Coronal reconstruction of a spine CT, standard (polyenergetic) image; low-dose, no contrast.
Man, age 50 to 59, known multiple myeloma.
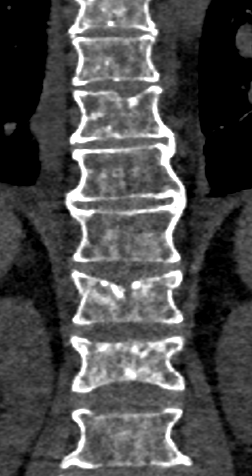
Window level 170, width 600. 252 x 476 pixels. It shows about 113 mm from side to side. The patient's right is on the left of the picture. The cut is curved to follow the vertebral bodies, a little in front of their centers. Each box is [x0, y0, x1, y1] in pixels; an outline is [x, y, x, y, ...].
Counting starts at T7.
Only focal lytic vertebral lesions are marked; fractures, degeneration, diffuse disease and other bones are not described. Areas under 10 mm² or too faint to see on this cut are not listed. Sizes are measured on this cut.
Vertebrae in view: T7 to L2.
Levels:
T7: [70, 0, 154, 32]; T8: [72, 36, 158, 84]; T9: [71, 87, 173, 141]; T10: [68, 143, 184, 201]; T11: [68, 199, 184, 261]; T12: [72, 271, 181, 324]; L1: [70, 337, 184, 392]; L2: [62, 408, 190, 467]
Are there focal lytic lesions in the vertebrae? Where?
Lytic lesion, 6 x 4 mm, at [126, 5, 135, 16].
Lytic lesion, 20 x 12 mm, outline [119, 44, 128, 47, 129, 49, 137, 47, 142, 52, 142, 58, 139, 60, 141, 71, 137, 76, 131, 75, 131, 66, 116, 63, 113, 56, 109, 56, 106, 52, 102, 51, 103, 49]; attenuation near 60 HU.
Lytic lesion, 17 x 9 mm, seen as 3 separate areas, of which the first was measured, outline [147, 93, 151, 94, 148, 108, 152, 115, 149, 119, 156, 123, 153, 126, 147, 124, 139, 129, 138, 122, 142, 119, 142, 113, 136, 109, 136, 107, 140, 99], outline [108, 114, 111, 117, 115, 115, 122, 117, 126, 128, 121, 132, 117, 131, 113, 128, 115, 122, 111, 120, 106, 125, 94, 124, 90, 131, 87, 130, 94, 121, 100, 117, 105, 117] and [83, 96, 97, 113]; attenuation near 70 HU.
Lytic lesion, 43 x 20 mm, outline [115, 153, 133, 157, 131, 175, 145, 180, 150, 179, 149, 173, 152, 169, 144, 161, 149, 157, 155, 158, 176, 186, 167, 184, 160, 192, 133, 192, 128, 196, 115, 196, 118, 189, 125, 187, 125, 181, 120, 178, 105, 180, 107, 173, 113, 176, 123, 174, 121, 167, 111, 167, 102, 169, 97, 175, 100, 190, 97, 193, 86, 193, 89, 188, 87, 178, 91, 170, 85, 165, 85, 157, 99, 155, 97, 157, 100, 160, 112, 160]; attenuation near 50 HU.
Lytic lesion, 28 x 13 mm, seen as 4 separate areas, of which the first was measured, outline [165, 212, 170, 213, 169, 220, 164, 231, 159, 232, 160, 237, 153, 235, 157, 234, 158, 231, 143, 231, 134, 237, 134, 241, 116, 243, 115, 241, 118, 239, 118, 229, 120, 226, 111, 224, 113, 217, 134, 217, 135, 222, 128, 229, 145, 229, 147, 215], outline [94, 213, 101, 214, 101, 222, 105, 225, 101, 235, 101, 244, 107, 248, 107, 255, 103, 255, 102, 251, 96, 245, 92, 245, 87, 238, 87, 222], [160, 246, 171, 259] and [83, 247, 92, 256]; attenuation near 60 HU.
Lytic lesion, 7 x 4 mm, at [94, 282, 108, 293].
Lytic lesion, 5 x 3 mm, at [162, 373, 173, 380].
Lytic lesion, 25 x 18 mm, seen as 2 separate areas, of which the first was measured, outline [82, 415, 87, 415, 90, 418, 92, 422, 90, 428, 95, 431, 99, 431, 100, 427, 111, 419, 119, 418, 123, 422, 123, 425, 118, 428, 118, 432, 111, 436, 113, 442, 104, 442, 101, 445, 108, 448, 114, 458, 105, 464, 99, 462, 100, 457, 93, 455, 90, 450, 91, 448, 87, 446, 87, 427, 85, 420, 81, 417] and [153, 414, 171, 425]; attenuation near 80 HU.